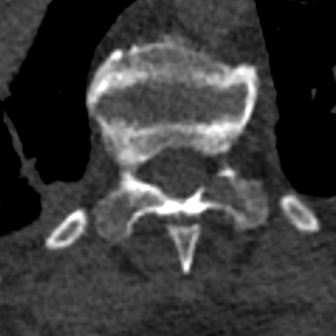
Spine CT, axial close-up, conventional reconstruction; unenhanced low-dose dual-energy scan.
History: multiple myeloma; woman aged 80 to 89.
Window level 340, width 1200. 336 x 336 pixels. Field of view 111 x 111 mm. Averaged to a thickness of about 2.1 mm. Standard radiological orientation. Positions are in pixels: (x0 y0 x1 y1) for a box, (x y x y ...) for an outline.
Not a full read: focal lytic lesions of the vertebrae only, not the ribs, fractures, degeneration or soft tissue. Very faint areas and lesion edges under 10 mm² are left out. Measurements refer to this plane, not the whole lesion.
Thoracic spine.
The slice cuts parts of T10, T11 and T12.
Findings:
Lytic lesion, 9 x 8 mm, at (111 199 135 223). 14 x 8 mm lytic lesion, at (206 179 242 209).
Total: two lytic lesions. Largest: 14 x 8 mm.